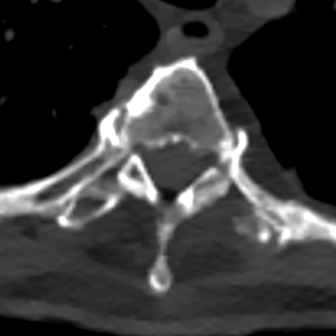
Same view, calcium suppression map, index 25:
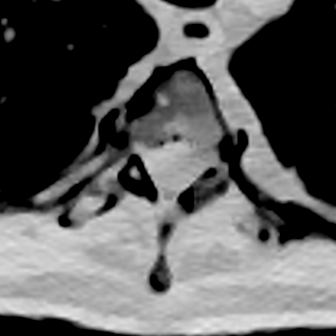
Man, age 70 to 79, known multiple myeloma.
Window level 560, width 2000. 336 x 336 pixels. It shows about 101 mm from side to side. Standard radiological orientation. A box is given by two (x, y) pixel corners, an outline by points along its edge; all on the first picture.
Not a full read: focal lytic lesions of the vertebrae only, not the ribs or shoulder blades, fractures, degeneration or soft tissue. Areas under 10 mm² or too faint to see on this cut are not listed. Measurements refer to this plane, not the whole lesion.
First image: spine CT, axial close-up, virtual monoenergetic reconstruction at 40 keV; unenhanced low-dose dual-energy scan.
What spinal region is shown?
Region: thoracic spine.
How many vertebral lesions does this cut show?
No lytic lesion is recorded on this cut.